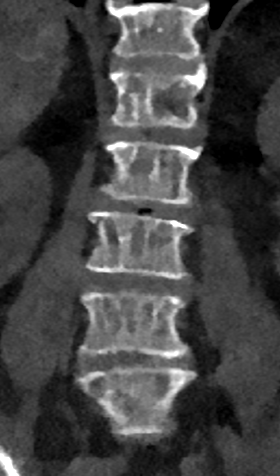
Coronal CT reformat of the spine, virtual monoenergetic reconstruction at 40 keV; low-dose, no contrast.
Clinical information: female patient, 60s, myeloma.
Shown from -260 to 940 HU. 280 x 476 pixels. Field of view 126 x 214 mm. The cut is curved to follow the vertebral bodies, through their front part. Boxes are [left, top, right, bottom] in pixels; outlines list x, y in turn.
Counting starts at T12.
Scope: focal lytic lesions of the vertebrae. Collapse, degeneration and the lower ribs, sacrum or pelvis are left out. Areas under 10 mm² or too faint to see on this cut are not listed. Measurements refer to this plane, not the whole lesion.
Vertebrae in view: T12 to L5.
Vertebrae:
T12: [108, 2, 206, 58]; L1: [112, 66, 204, 127]; L2: [104, 142, 198, 203]; L3: [88, 212, 189, 276]; L4: [82, 294, 187, 355]; L5: [81, 370, 193, 432]
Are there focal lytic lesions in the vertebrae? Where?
[{"label": "focal osteolytic lesion", "size": "18 by 15 mm", "location": "in 3 parts (size of the first), [153, 83, 188, 117], [129, 77, 143, 92] and [123, 95, 130, 113]"},
{"label": "focal osteolytic lesion", "size": "14 by 10 mm", "location": "in 2 parts (size of the first), [129, 147, 152, 175] and [160, 157, 180, 197]"},
{"label": "focal osteolytic lesion", "size": "18 by 7 mm", "location": "outline [98, 217, 111, 219, 113, 221, 118, 241, 116, 251, 112, 251, 113, 248, 108, 243, 105, 225, 102, 220, 97, 221]"},
{"label": "focal osteolytic lesion", "size": "19 by 15 mm", "location": "outline [138, 221, 143, 222, 143, 233, 146, 238, 153, 233, 162, 238, 168, 237, 169, 240, 160, 248, 149, 247, 149, 244, 146, 242, 141, 250, 141, 255, 130, 253, 130, 228]"},
{"label": "focal osteolytic lesion", "size": "7 by 4 mm", "location": "in 3 parts (size of the first), [155, 323, 167, 335], [145, 303, 152, 316] and [127, 322, 134, 331]"},
{"label": "focal osteolytic lesion", "size": "7 by 5 mm", "location": "[90, 379, 102, 391]"},
{"label": "focal osteolytic lesion", "size": "9 by 6 mm", "location": "[155, 375, 169, 392]"}]